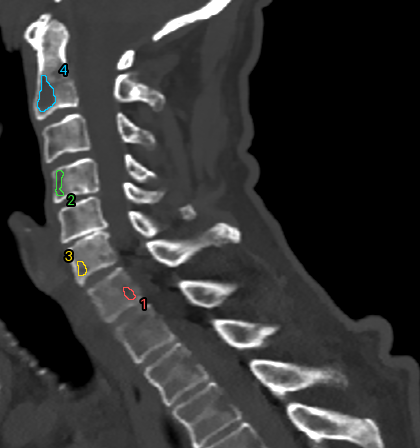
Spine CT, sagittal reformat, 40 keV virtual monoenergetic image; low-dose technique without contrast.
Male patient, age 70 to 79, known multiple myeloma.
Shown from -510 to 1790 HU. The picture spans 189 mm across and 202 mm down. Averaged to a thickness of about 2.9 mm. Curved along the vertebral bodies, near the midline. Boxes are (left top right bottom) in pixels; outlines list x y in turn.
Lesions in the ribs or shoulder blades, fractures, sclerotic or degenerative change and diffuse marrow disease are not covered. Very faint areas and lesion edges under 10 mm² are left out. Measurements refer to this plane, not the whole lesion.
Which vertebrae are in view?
Levels shown: C1 to T4.
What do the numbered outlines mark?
1. 0.6 x 0.3 cm osteolytic lesion, at (124 288 134 298).
2. 1.1 x 0.3 cm osteolytic lesion, at (56 171 62 194).
3. 0.6 x 0.3 cm osteolytic lesion, at (78 262 85 274).
4. 1.6 x 0.7 cm osteolytic lesion, at (38 76 54 110).